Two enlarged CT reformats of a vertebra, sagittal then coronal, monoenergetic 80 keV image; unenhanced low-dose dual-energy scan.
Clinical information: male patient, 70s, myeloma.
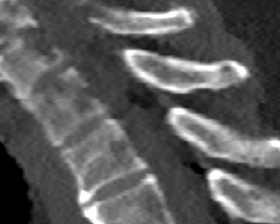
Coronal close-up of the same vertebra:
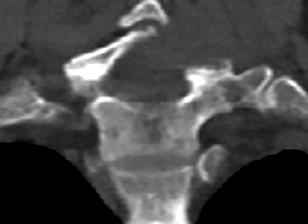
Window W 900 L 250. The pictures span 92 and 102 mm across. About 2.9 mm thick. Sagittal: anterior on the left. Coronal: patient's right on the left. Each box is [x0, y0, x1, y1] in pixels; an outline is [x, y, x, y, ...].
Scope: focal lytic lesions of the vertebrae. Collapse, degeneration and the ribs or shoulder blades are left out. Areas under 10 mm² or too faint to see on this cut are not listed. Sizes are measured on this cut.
Region: cervical and thoracic spine.
The pictures are centered on T1. Neighbors in view: C6, C7, T2 and T3.
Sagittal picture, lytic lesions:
- Partly shown lytic lesion, at [4, 0, 23, 16].
- 1.4 x 0.8 cm lytic lesion, outline [24, 28, 47, 29, 45, 37, 52, 42, 50, 51, 53, 59, 50, 60, 44, 55, 37, 54, 31, 48, 31, 40, 39, 37, 20, 34].
- 0.8 x 0.6 cm lytic lesion, at [74, 90, 92, 112].
- 0.6 x 0.5 cm lytic lesion, at [110, 141, 124, 156].
- 1.2 x 0.6 cm lytic lesion, at [139, 190, 163, 221].
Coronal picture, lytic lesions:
0.8 x 0.5 cm lytic lesion, at [143, 121, 161, 143].
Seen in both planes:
The lesion at [74, 90, 92, 112] (sagittal) is the one at [143, 121, 161, 143] (coronal).